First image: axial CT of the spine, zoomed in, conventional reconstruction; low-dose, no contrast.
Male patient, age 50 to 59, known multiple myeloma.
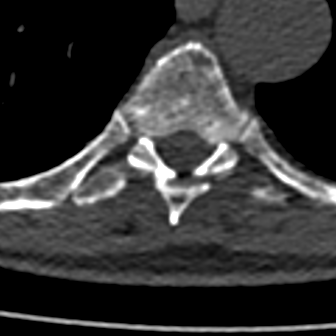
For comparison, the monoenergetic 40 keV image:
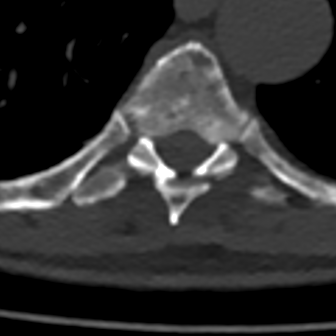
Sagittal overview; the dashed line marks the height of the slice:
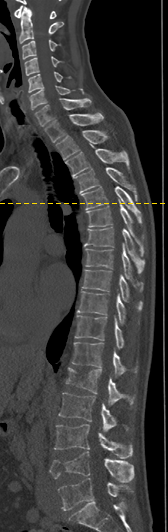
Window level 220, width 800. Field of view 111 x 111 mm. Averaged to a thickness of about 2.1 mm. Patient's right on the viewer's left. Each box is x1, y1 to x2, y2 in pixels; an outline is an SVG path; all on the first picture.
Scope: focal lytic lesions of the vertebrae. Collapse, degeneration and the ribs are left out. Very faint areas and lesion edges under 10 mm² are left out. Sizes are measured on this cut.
The slice cuts parts of T5 and T6.
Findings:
8 x 4 mm focal lytic lesion, at x1=189 y1=53 x2=210 y2=65.
In all, one focal lytic lesion on this image.